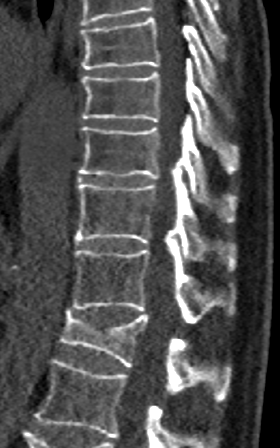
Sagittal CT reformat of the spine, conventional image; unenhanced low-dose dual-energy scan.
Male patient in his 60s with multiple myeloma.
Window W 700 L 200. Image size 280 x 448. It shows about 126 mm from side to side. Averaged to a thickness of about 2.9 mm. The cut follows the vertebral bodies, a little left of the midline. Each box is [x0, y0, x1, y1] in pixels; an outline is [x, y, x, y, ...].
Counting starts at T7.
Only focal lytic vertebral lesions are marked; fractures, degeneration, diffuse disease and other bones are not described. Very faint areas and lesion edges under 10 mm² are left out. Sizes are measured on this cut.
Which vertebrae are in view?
Levels shown: T7 to L3.
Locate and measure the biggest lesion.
1.5 x 0.8 cm focal osteolytic lesion, at [90, 133, 106, 165].
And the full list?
- 0.5 x 0.3 cm focal osteolytic lesion, at [103, 51, 110, 61].
- 1.5 x 0.8 cm focal osteolytic lesion, at [90, 133, 106, 165].
- 0.8 x 0.5 cm focal osteolytic lesion, at [89, 214, 99, 232].
- 0.5 x 0.4 cm focal osteolytic lesion, at [122, 343, 130, 353].